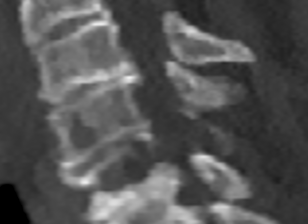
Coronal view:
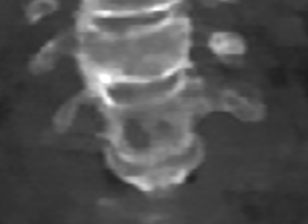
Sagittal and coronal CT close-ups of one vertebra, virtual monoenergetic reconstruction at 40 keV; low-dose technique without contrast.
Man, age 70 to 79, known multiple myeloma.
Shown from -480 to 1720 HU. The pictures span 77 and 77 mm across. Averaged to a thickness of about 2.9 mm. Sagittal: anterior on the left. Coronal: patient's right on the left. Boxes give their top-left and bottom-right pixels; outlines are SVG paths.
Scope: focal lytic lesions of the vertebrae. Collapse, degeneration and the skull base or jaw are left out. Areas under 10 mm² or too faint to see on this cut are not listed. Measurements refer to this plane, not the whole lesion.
Cervical spine.
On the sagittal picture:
Lytic lesion, 9 x 7 mm, at x1=69 y1=113 x2=95 y2=149. Lytic lesion, 15 x 8 mm, outline M134 141L146 145L154 157L153 166L141 180L106 190L101 178L107 171L119 169L125 156L134 154Z.
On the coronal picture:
Lytic lesion, 9 x 6 mm, at x1=123 y1=114 x2=149 y2=148.
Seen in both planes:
Sagittal x1=69 y1=113 x2=95 y2=149 matches coronal x1=123 y1=114 x2=149 y2=148.